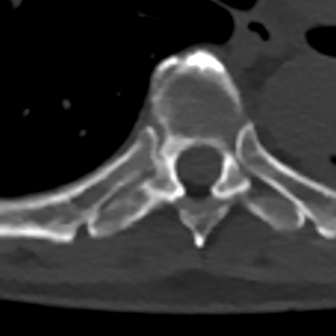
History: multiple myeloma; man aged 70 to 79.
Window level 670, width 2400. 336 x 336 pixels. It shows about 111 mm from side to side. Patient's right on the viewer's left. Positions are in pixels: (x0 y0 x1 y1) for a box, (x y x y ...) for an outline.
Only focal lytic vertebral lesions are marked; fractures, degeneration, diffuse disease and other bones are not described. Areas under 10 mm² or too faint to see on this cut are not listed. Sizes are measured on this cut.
Transverse CT image centered on the spine, monoenergetic 40 keV image; low-dose, no contrast.
The slice lies in the thoracic spine.
The slice cuts parts of T5 and T6.
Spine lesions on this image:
No focal lytic lesion is marked on this image.